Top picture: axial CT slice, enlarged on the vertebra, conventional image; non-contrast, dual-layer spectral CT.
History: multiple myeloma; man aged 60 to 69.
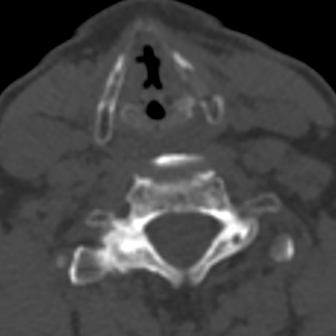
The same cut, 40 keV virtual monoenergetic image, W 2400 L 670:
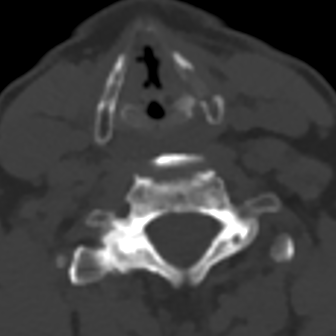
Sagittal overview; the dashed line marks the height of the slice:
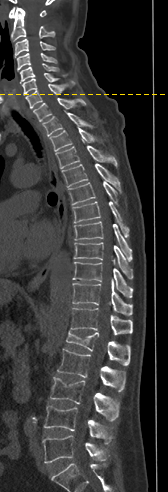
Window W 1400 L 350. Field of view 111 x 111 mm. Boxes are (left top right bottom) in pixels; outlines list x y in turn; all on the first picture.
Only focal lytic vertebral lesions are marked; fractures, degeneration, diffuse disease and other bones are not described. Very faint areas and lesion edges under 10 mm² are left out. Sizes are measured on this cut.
Levels in the slice: C6, C7 and T1.
Vertebra: (86 171 278 285).
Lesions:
No lytic lesion was outlined on this cut.